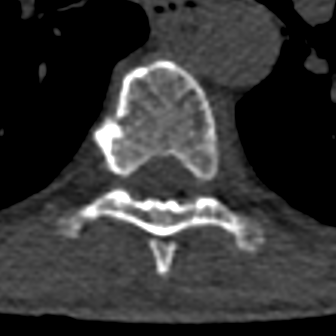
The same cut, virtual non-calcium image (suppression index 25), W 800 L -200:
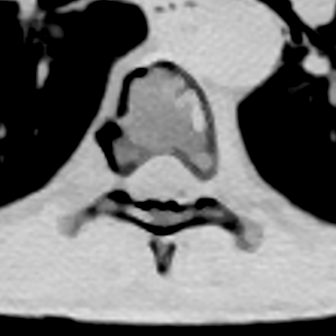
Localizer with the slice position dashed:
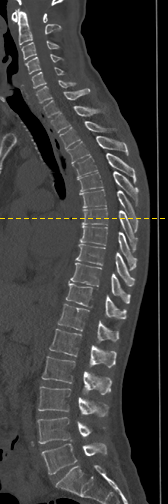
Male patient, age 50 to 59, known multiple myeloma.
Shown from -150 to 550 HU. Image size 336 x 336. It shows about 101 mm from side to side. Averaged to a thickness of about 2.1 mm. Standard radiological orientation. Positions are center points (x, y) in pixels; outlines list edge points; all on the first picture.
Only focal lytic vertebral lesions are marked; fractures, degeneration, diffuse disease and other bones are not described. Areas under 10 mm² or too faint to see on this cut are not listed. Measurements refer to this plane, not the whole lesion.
First image: spine CT, axial close-up, conventional reconstruction; low-dose, no contrast.
The slice cuts parts of T6 and T7.
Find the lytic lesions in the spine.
Focal osteolytic lesion, 12 x 7 mm, outline (186, 92) (195, 93) (198, 107) (204, 117) (199, 129) (193, 126) (193, 105) (187, 100) (182, 106) (175, 105).
Total: one focal osteolytic lesion.